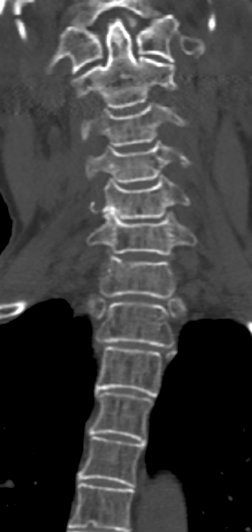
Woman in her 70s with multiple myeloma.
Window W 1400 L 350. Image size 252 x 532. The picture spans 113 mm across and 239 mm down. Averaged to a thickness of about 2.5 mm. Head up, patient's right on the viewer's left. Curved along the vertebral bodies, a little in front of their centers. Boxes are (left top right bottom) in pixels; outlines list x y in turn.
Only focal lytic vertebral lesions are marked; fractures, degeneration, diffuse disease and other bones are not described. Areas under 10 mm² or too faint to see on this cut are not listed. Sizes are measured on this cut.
Coronal CT reformat of the spine, conventional image; unenhanced low-dose dual-energy scan.
Vertebrae in view: C1 to T5.
Vertebrae:
C1: (51 15 203 72)
C2: (71 20 176 107)
C3: (81 103 185 146)
C4: (85 141 189 183)
C5: (89 176 189 219)
C6: (87 214 197 254)
C7: (100 256 175 298)
T1: (96 303 174 346)
T2: (96 347 161 395)
T3: (90 392 152 440)
T4: (78 437 143 485)
T5: (69 483 134 530)
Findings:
| Label | Size on this cut | Position |
|---|---|---|
| osteolytic lesion | 9 by 6 mm | (113 73 132 86) |
| osteolytic lesion | 6 by 3 mm | (142 112 152 120) |
| osteolytic lesion | 9 by 5 mm | (117 231 128 248) |
| osteolytic lesion | 7 by 5 mm | (108 324 121 334) |
| osteolytic lesion | 8 by 4 mm | (160 325 168 341) |
| osteolytic lesion | 8 by 4 mm | (122 355 132 371) |
| osteolytic lesion | 14 by 5 mm | (142 358 156 387) |
| osteolytic lesion | 7 by 3 mm | (116 401 123 415) |
| osteolytic lesion | 9 by 3 mm | (134 414 141 433) |
| osteolytic lesion | 8 by 2 mm | (118 452 121 469) |